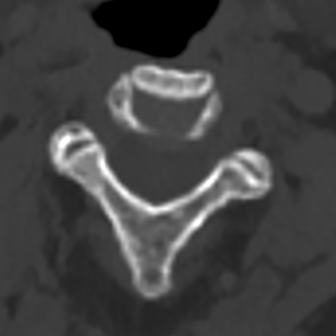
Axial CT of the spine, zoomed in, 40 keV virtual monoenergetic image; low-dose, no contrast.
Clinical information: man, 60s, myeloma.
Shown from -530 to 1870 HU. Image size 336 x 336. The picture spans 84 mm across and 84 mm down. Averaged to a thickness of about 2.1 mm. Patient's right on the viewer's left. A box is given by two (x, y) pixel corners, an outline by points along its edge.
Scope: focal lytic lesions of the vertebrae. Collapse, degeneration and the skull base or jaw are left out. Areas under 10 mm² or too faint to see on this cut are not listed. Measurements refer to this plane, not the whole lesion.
Levels in the slice: C2 and C3.
The vertebra's cross-section is at (54, 62)-(268, 296).
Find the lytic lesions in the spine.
No lytic lesion is recorded on this cut.